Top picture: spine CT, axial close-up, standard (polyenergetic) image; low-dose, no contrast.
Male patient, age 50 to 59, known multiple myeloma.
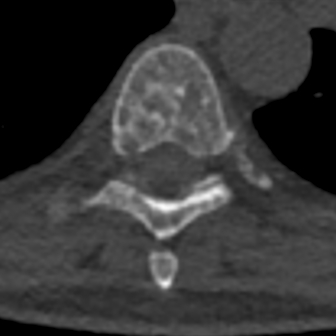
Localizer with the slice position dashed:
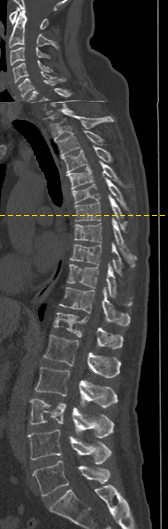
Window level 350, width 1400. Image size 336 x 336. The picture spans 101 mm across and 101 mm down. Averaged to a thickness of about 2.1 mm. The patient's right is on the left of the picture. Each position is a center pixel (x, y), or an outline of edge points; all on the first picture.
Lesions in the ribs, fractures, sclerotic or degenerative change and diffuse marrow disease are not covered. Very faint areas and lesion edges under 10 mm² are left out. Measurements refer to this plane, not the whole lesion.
Levels in the slice: T6 and T7.
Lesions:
Lytic lesion, 6 mm, seen as 2 separate areas, of which the first was measured, center (131, 147) and center (123, 116).
Lytic lesion, 6 mm, at center (185, 137).
Lytic lesion, 10 mm, at center (190, 99).